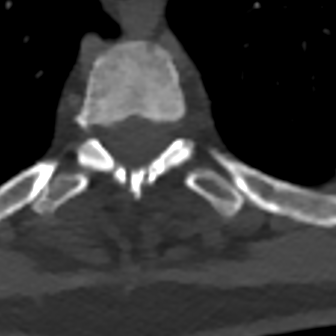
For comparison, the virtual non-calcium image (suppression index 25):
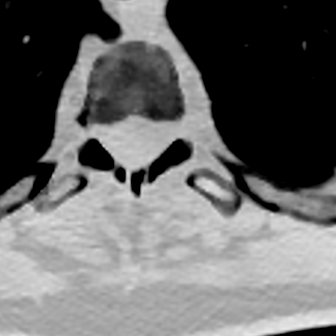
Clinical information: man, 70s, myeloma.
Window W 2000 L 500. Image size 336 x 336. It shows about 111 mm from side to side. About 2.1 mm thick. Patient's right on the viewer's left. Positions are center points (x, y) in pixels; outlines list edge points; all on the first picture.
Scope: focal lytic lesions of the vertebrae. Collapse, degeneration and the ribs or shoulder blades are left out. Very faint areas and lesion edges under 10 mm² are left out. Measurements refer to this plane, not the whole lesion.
First image: transverse CT image centered on the spine, virtual monoenergetic reconstruction at 40 keV; low-dose technique without contrast.
Region: thoracic spine.
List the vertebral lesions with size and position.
No focal lytic lesion is marked on this image.